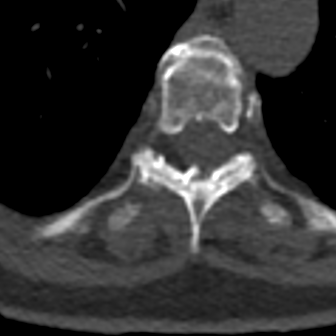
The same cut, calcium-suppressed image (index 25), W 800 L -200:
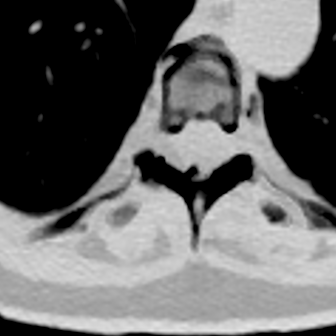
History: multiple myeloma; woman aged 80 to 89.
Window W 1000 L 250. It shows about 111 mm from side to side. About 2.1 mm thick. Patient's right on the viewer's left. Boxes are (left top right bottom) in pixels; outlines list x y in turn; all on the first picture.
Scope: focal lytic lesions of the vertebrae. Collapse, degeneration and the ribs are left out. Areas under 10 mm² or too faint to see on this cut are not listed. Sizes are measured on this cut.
Top picture: spine CT, axial close-up, standard (polyenergetic) image; unenhanced low-dose dual-energy scan.
The slice lies in the thoracic spine.
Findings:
No lytic lesion is recorded on this cut.